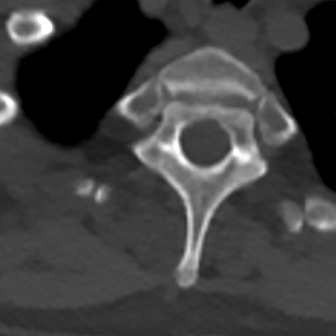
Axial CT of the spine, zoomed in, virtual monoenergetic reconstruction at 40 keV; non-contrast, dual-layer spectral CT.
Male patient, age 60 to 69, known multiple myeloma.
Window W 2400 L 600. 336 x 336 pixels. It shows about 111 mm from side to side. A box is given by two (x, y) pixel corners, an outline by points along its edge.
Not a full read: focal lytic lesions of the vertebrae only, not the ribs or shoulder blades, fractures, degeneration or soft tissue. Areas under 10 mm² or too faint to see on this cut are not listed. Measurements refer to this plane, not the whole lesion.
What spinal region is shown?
The slice lies in the thoracic spine.
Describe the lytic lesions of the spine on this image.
- 8 mm focal osteolytic lesion, at (229, 125)-(244, 144).